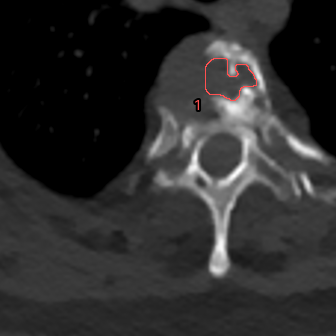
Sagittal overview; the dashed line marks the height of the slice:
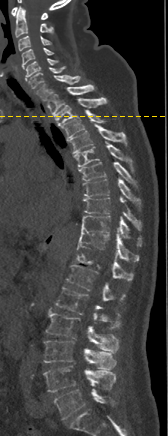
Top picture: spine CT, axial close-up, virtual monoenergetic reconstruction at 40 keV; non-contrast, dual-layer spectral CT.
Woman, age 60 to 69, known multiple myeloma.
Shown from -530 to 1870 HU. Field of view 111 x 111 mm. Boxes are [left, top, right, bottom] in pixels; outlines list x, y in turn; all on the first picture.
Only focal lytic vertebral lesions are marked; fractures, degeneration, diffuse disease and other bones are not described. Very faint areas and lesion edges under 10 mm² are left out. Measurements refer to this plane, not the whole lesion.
The slice cuts parts of T2 and T3.
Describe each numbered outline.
1. Focal lytic lesion, 1.7 x 1.2 cm, at [206, 59, 255, 99].